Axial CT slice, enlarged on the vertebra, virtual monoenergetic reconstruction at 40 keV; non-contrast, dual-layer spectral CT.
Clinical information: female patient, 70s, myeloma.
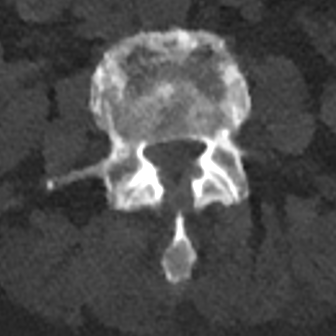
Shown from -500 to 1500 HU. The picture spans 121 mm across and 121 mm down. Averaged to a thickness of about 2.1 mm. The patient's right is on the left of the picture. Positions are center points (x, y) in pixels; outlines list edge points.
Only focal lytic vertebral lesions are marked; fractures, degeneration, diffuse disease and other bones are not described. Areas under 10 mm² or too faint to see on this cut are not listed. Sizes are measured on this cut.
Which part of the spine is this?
The slice lies in the lumbar spine.
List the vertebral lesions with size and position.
- 6 mm focal lytic lesion, at center (115, 173).